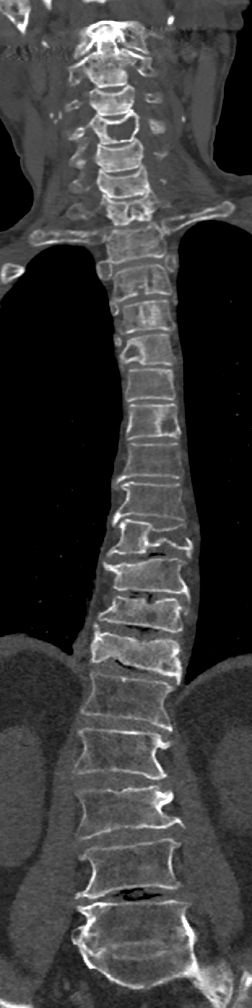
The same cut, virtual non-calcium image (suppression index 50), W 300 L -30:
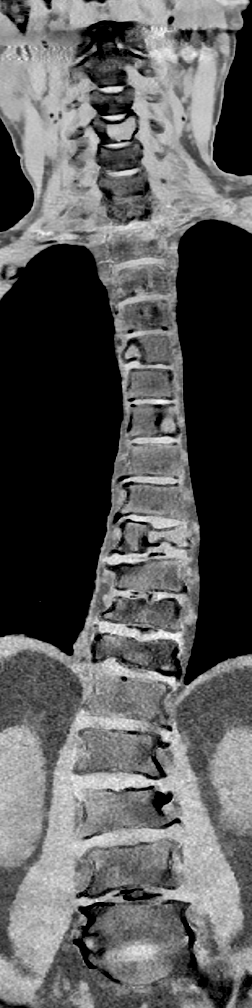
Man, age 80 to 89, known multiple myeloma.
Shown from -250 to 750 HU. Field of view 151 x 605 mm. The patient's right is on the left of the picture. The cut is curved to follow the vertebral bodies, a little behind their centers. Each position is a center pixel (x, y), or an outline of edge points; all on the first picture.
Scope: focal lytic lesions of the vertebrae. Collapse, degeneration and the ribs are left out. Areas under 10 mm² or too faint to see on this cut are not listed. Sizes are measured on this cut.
First image: coronal reconstruction of a spine CT, conventional reconstruction; unenhanced low-dose dual-energy scan.
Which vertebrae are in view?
Levels shown: C1 to L5.
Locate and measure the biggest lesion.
Focal osteolytic lesion, 22 mm, outline (179, 527) (183, 529) (184, 542) (182, 545) (179, 545) (166, 537) (160, 537) (153, 541) (150, 541) (148, 537) (150, 532) (172, 531); about 30 HU inside.
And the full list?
Focal osteolytic lesion, 6 mm, at center (137, 63).
Focal osteolytic lesion, 19 mm, at center (121, 128); about 50 HU inside.
Focal osteolytic lesion, 5 mm, at center (118, 190).
Focal osteolytic lesion, 6 mm, at center (102, 209).
Focal osteolytic lesion, 6 mm, at center (120, 291).
Focal osteolytic lesion, 11 mm, at center (150, 277).
Focal osteolytic lesion, 9 mm, at center (131, 352); about 50 HU inside.
Focal osteolytic lesion, 9 mm, at center (168, 424); about 30 HU inside.
Focal osteolytic lesion, 15 mm, at center (175, 461); about 40 HU inside.
Focal osteolytic lesion, 22 mm, outline (179, 527) (183, 529) (184, 542) (182, 545) (179, 545) (166, 537) (160, 537) (153, 541) (150, 541) (148, 537) (150, 532) (172, 531); about 30 HU inside.
Focal osteolytic lesion, 7 mm, at center (122, 604).
Focal osteolytic lesion, 4 mm, at center (152, 616).
Focal osteolytic lesion, 20 mm, outline (108, 682) (115, 683) (116, 693) (106, 697) (105, 704) (107, 709) (106, 712) (101, 712) (101, 706) (99, 704) (97, 696) (101, 693) (99, 689); about -10 HU inside.
Focal osteolytic lesion, 9 mm, at center (90, 807).
Focal osteolytic lesion, 12 mm, at center (160, 859); about 10 HU inside.
Focal osteolytic lesion, 4 mm, at center (76, 932).